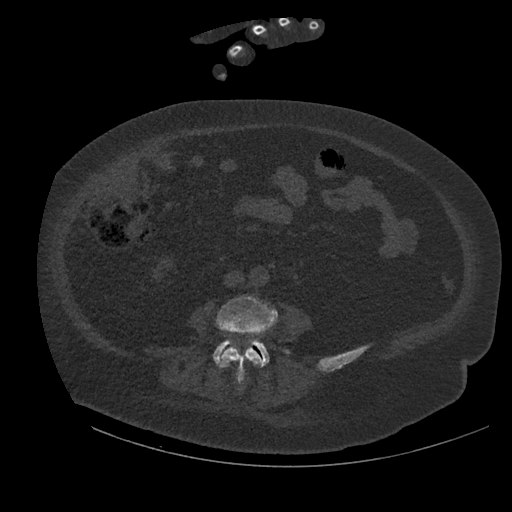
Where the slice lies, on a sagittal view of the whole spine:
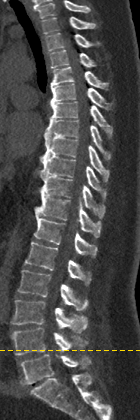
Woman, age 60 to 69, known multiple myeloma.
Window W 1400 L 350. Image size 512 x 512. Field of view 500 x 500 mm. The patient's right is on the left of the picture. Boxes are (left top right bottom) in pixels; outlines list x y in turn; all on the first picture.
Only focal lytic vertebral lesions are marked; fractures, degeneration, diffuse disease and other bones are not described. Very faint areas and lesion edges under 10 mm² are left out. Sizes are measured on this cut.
First image: axial CT slice of the trunk, conventional reconstruction; low-dose technique without contrast.
Levels in the slice: L4 and L5.
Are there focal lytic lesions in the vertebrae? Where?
No focal lytic lesion is marked on this image.